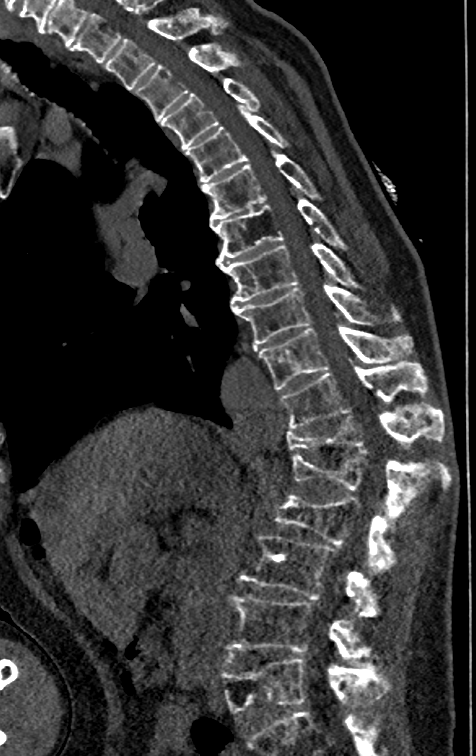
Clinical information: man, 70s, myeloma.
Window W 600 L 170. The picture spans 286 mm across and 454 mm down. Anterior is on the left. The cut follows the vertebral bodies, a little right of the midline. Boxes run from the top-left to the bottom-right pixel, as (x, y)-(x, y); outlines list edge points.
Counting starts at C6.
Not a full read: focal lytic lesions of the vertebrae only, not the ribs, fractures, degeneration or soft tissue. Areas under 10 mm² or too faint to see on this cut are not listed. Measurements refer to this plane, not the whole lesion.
Sagittal reconstruction of a spine CT, conventional reconstruction; low-dose technique without contrast.
Levels shown: C6 to L5.
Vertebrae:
C6: (20, 0)-(56, 32); C7: (45, 0)-(86, 47); T1: (71, 0)-(163, 62); T2: (105, 9)-(224, 89); T3: (136, 44)-(235, 120); T4: (162, 79)-(258, 148); T5: (186, 106)-(286, 181); T6: (202, 155)-(317, 220); T7: (212, 200)-(344, 259); T8: (217, 243)-(357, 300); T9: (232, 284)-(398, 346); T10: (259, 326)-(412, 388); T11: (280, 362)-(427, 427); T12: (287, 403)-(444, 448); L1: (293, 450)-(450, 516); L2: (275, 496)-(393, 570); L3: (240, 536)-(379, 616); L4: (227, 596)-(373, 672); L5: (222, 659)-(388, 712)
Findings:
Lytic lesion, 6 x 5 mm, at (61, 25)-(69, 33).
Lytic lesion, 7 x 6 mm, seen as 2 separate areas, of which the first was measured, (98, 23)-(107, 32) and (92, 34)-(104, 44).
Lytic lesion, 11 x 5 mm, at (121, 56)-(134, 70); attenuation near 10 HU.
Lytic lesion, 5 x 3 mm, at (157, 103)-(163, 108).
Lytic lesion, 6 x 4 mm, at (160, 70)-(167, 77).
Lytic lesion, 5 x 2 mm, at (168, 80)-(175, 83).
Lytic lesion, 20 x 9 mm, at (183, 106)-(198, 139); attenuation near 30 HU.
Lytic lesion, 6 x 3 mm, at (232, 85)-(239, 91).
Lytic lesion, 10 x 7 mm, at (204, 141)-(218, 153); attenuation near 0 HU.
Lytic lesion, 6 x 5 mm, at (204, 166)-(213, 175).
Lytic lesion, 18 x 14 mm, at (225, 177)-(247, 205); attenuation near -10 HU.
Lytic lesion, 25 x 17 mm, seen as 2 separate areas, of which the first was measured, outline (266, 210) (271, 215) (272, 224) (277, 235) (274, 237) (269, 234) (261, 236) (256, 239) (252, 245) (246, 245) (239, 231) (246, 229) (246, 221) (249, 218) (261, 215) and (228, 243)-(240, 251); attenuation near -50 HU.
Lytic lesion, 13 x 8 mm, seen as 2 separate areas, of which the first was measured, (240, 267)-(253, 285) and (259, 277)-(268, 287); attenuation near 20 HU.
Lytic lesion, 8 x 4 mm, at (271, 260)-(277, 272).
Lytic lesion, 16 x 11 mm, at (254, 313)-(278, 331); attenuation near 0 HU.
Lytic lesion, 11 x 9 mm, at (273, 365)-(290, 379); attenuation near -10 HU.
Lytic lesion, 6 x 4 mm, at (347, 471)-(356, 477).
Lytic lesion, 18 x 6 mm, at (284, 506)-(313, 517); attenuation near -20 HU.
Lytic lesion, 11 x 6 mm, at (329, 522)-(341, 536); attenuation near -30 HU.
Lytic lesion, 22 x 6 mm, seen as 2 separate areas, of which the first was measured, (267, 574)-(303, 583) and (290, 554)-(305, 564); attenuation near 0 HU.
Lytic lesion, 12 x 7 mm, at (256, 609)-(268, 626); attenuation near 0 HU.
Lytic lesion, 20 x 16 mm, at (227, 680)-(258, 706); attenuation near -60 HU.